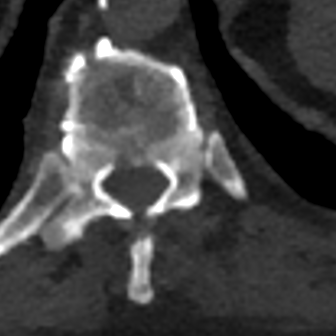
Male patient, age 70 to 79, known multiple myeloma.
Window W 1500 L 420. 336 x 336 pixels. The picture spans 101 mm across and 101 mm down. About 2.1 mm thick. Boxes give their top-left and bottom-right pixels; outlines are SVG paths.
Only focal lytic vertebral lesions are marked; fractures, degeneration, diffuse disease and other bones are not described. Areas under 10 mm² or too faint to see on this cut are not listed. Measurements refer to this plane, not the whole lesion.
Axial CT slice, enlarged on the vertebra, virtual monoenergetic reconstruction at 40 keV; non-contrast, dual-layer spectral CT.
Thoracic spine.
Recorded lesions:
10 x 6 mm focal lytic lesion, in 2 parts (size of the first), outline M127 74L130 75L131 93L141 102L133 106L118 96L115 86V80Z and outline M106 100L116 106L114 112L117 116V125L112 126L109 122L104 130L95 120L101 116L102 110L106 113L108 111Z.
4 x 4 mm focal lytic lesion, at x1=115 y1=157 x2=127 y2=169.